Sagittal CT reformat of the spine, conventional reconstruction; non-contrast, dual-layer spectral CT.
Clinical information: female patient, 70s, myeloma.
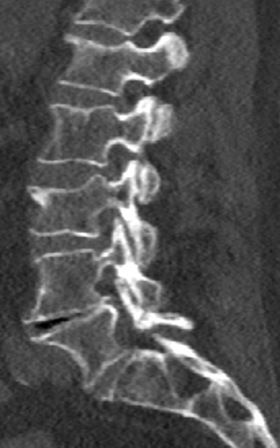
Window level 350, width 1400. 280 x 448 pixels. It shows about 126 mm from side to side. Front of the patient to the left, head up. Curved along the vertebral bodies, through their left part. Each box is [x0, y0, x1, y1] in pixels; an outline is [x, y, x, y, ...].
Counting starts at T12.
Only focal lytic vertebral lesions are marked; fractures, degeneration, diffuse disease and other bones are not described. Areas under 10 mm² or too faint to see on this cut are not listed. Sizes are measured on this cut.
The image shows T12 to L5.
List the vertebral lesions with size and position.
- Lytic lesion, partly visible, at [152, 0, 174, 14].
- Lytic lesion, 4 x 3 mm, at [77, 221, 85, 227].